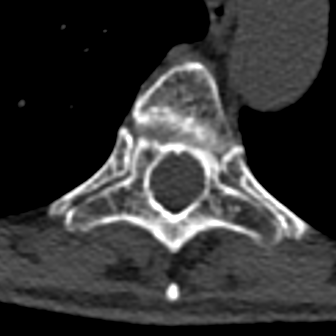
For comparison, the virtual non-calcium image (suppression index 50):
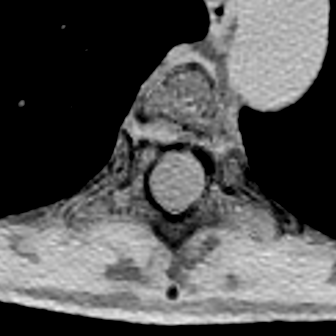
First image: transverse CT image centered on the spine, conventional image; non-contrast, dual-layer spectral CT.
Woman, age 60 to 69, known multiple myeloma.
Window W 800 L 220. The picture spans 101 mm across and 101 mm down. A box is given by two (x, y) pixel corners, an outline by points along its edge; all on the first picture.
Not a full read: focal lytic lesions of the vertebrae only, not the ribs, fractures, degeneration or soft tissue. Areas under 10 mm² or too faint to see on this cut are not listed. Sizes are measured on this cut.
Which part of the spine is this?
The slice lies in the thoracic spine.
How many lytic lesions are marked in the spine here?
One focal osteolytic lesion.
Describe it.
Focal osteolytic lesion, 6 by 4 mm, at (171, 74)-(190, 88).